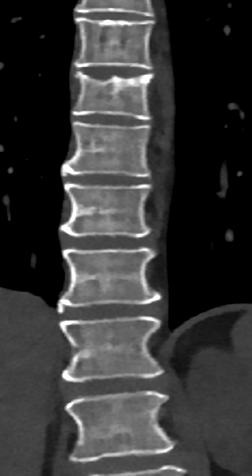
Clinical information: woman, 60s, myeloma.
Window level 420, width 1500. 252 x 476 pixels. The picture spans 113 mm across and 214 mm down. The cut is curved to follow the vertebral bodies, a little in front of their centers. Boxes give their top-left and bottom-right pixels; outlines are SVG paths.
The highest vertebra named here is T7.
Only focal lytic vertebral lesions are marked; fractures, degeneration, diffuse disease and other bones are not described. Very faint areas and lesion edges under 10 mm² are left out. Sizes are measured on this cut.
Spine CT, coronal reformat, 40 keV virtual monoenergetic image; non-contrast, dual-layer spectral CT.
Levels shown: T7 to L3.
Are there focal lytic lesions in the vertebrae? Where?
- 0.5 x 0.3 cm lytic lesion, at x1=99 y1=32 x2=105 y2=42.
- 1.0 x 0.6 cm lytic lesion, at x1=67 y1=325 x2=85 y2=341.